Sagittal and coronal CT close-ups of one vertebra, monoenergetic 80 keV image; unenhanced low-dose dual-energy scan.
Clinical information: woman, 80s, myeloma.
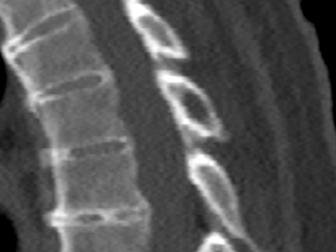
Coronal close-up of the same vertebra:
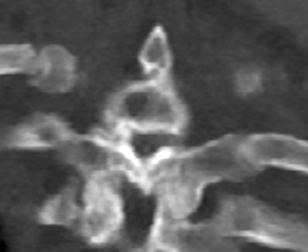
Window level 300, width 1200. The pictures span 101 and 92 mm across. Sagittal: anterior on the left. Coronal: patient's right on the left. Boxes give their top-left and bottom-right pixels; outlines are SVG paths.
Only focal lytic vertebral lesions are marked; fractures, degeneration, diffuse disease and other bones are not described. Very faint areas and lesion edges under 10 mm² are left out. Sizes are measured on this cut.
Region: thoracic spine.
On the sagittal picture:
0.9 x 0.5 cm focal osteolytic lesion, at x1=185 y1=92 x2=206 y2=119.
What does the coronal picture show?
0.8 x 0.7 cm focal osteolytic lesion, at x1=123 y1=91 x2=146 y2=115.
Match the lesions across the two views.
Sagittal x1=185 y1=92 x2=206 y2=119 matches coronal x1=123 y1=91 x2=146 y2=115; AP 6 mm, transverse 7 mm, craniocaudal 8 mm.